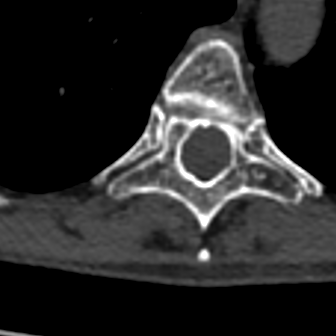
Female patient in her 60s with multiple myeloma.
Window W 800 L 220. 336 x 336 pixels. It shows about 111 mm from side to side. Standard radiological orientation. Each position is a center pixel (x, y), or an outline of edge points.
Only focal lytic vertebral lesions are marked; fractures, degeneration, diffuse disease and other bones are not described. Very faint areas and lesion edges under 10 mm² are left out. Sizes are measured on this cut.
Spine CT, axial close-up, conventional reconstruction; low-dose, no contrast.
Thoracic spine.
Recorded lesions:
- 8 x 5 mm lytic lesion, at center (206, 58).
- 9 x 3 mm lytic lesion, at center (216, 78).